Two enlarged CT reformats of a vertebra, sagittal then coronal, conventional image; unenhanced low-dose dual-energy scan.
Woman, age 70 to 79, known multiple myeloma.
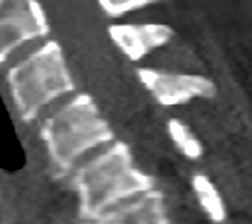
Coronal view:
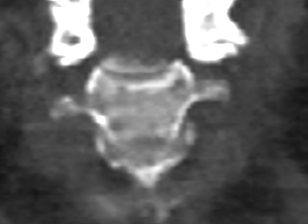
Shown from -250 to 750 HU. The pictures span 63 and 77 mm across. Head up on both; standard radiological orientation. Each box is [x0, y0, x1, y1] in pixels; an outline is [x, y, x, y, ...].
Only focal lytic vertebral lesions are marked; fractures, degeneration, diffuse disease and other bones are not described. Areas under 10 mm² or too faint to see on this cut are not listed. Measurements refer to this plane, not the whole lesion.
The pictures show the cervical spine.
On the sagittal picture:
4 x 3 mm osteolytic lesion, at [2, 26, 13, 42].
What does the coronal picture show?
No focal lytic lesion is marked on this image.